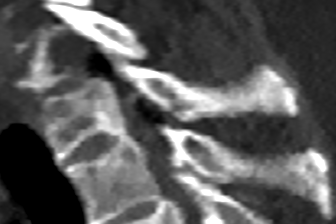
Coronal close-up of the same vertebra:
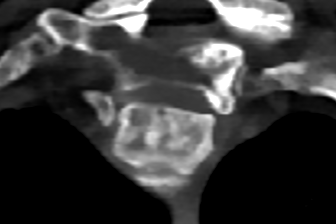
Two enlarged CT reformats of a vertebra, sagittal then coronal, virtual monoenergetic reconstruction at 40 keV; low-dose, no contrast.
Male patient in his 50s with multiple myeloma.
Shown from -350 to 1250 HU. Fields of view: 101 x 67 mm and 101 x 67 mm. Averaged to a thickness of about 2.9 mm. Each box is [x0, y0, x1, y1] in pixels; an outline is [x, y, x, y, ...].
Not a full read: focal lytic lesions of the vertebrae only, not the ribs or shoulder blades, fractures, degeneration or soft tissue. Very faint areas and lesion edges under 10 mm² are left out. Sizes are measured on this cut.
The pictures show the cervical and thoracic spine.
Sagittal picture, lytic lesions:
- 13 by 9 mm osteolytic lesion, in 2 parts (size of the first), outline [64, 32, 80, 36, 88, 44, 85, 48, 66, 45, 64, 52, 67, 64, 62, 71, 56, 72, 49, 50, 52, 40] and [12, 54, 28, 74].
- 12 by 5 mm osteolytic lesion, in 2 parts (size of the first), outline [78, 116, 93, 120, 85, 128, 78, 129, 72, 140, 59, 138, 58, 133, 65, 124] and [51, 100, 70, 116].
- 6 by 4 mm osteolytic lesion, at [120, 146, 136, 162].
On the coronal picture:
- 21 by 10 mm osteolytic lesion, in 4 parts (size of the first), outline [103, 26, 116, 26, 126, 38, 133, 41, 145, 40, 149, 43, 146, 50, 137, 57, 140, 63, 147, 66, 148, 73, 139, 75, 133, 66, 123, 65, 109, 49, 97, 49, 93, 45, 93, 32], [162, 84, 205, 108], [89, 56, 116, 75] and [193, 74, 208, 85].
- 7 by 4 mm osteolytic lesion, in 2 parts (size of the first), [125, 132, 143, 149] and [131, 110, 143, 125].
- 6 by 5 mm osteolytic lesion, in 2 parts (size of the first), [184, 126, 202, 143] and [157, 132, 170, 149].